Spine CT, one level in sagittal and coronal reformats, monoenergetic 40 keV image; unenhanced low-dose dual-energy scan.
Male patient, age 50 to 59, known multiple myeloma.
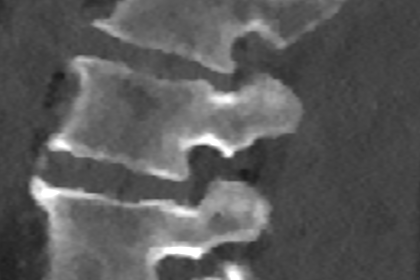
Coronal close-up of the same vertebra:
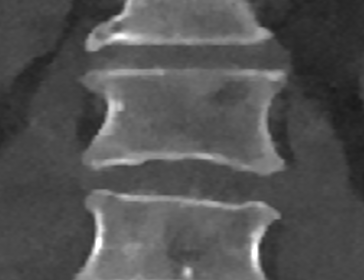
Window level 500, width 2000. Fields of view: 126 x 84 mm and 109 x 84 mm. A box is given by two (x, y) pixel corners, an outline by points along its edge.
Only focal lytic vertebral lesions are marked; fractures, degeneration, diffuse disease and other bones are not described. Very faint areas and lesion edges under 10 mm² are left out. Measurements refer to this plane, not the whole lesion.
Region: lumbar spine.
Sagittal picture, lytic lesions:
| Label | Size on this cut | Position |
|---|---|---|
| lytic lesion | 1.3 x 0.8 cm | outline (126, 79) (132, 86) (141, 86) (155, 104) (140, 120) (135, 117) (133, 105) (125, 97) (117, 95) (117, 90) |
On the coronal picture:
| Label | Size on this cut | Position |
|---|---|---|
| lytic lesion | 1.3 x 0.9 cm | outline (231, 81) (242, 81) (247, 88) (244, 101) (250, 106) (249, 114) (245, 114) (245, 107) (240, 100) (234, 104) (209, 102) (215, 92) (223, 89) |
| lytic lesion | 1.0 x 0.6 cm | (170, 238)-(198, 262) |
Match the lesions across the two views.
The lesion at (117, 79)-(155, 120) (sagittal) is the one at (209, 81)-(250, 114) (coronal): 12 mm front to back, 12 mm side to side, 12 mm tall.